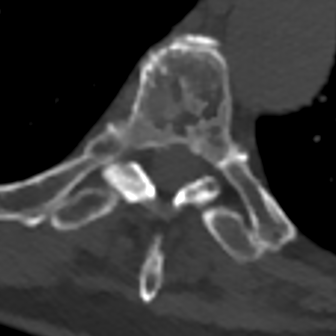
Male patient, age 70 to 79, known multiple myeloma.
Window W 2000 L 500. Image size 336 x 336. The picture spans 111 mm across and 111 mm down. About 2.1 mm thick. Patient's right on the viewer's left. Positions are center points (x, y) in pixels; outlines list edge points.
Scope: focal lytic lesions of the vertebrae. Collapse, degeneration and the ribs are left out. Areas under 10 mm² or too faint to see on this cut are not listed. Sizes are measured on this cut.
Transverse CT image centered on the spine, virtual monoenergetic reconstruction at 40 keV; non-contrast, dual-layer spectral CT.
Thoracic spine.
The slice cuts parts of T5 and T6.
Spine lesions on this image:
Lytic lesion, 14 by 8 mm, seen as 4 separate areas, of which the first was measured, outline (203, 76) (207, 77) (207, 88) (212, 95) (218, 88) (222, 89) (222, 100) (216, 110) (216, 115) (209, 119) (202, 114) (208, 104) (199, 96) (202, 91), outline (183, 111) (194, 114) (198, 121) (194, 125) (186, 125) (185, 134) (182, 136) (173, 130) (173, 121), center (175, 90) and center (160, 122).
In all, one lytic lesion on this image.